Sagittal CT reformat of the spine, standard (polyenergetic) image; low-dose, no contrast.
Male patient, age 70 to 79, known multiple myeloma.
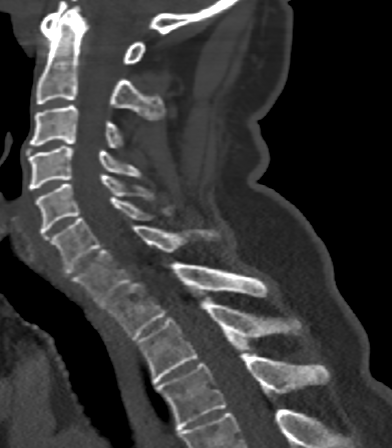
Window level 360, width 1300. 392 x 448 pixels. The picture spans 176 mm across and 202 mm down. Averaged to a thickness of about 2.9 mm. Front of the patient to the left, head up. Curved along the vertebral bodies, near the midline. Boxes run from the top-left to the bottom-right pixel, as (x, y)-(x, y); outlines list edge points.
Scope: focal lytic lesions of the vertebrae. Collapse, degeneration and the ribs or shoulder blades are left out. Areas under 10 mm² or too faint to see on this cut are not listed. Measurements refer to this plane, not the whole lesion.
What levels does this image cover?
Vertebrae in view: C1 to T4.
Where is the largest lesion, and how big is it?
- Focal osteolytic lesion, 4 x 3 mm, at (130, 294)-(138, 301).